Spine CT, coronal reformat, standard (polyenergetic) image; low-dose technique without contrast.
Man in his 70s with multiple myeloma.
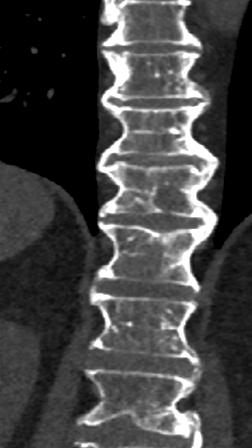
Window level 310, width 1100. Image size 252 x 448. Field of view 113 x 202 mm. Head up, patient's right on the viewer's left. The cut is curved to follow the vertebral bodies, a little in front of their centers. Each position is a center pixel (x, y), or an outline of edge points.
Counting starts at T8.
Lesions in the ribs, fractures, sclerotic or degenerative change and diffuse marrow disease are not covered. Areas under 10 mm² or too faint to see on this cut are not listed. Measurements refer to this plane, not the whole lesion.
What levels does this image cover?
The image shows T8 to L2.
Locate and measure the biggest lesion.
16 x 12 mm lytic lesion, at center (170, 197).
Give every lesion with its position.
- 6 x 4 mm lytic lesion, at center (166, 12).
- 8 x 4 mm lytic lesion, at center (140, 82).
- 16 x 12 mm lytic lesion, at center (170, 197).